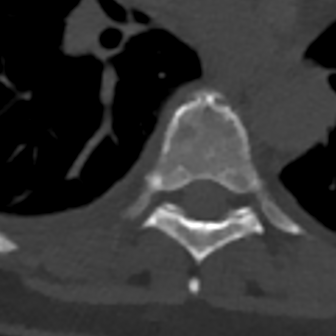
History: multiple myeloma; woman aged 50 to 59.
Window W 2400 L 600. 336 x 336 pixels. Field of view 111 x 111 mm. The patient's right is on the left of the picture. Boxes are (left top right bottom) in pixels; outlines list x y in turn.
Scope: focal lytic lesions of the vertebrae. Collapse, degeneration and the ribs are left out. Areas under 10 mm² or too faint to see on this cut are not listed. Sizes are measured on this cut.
Transverse CT image centered on the spine, 40 keV virtual monoenergetic image; unenhanced low-dose dual-energy scan.
Thoracic spine.
The vertebra's cross-section is at (145 93 261 259).
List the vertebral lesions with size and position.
- 4 mm focal lytic lesion, at (181 126 193 136).
- 5 mm focal lytic lesion, at (234 174 247 186).